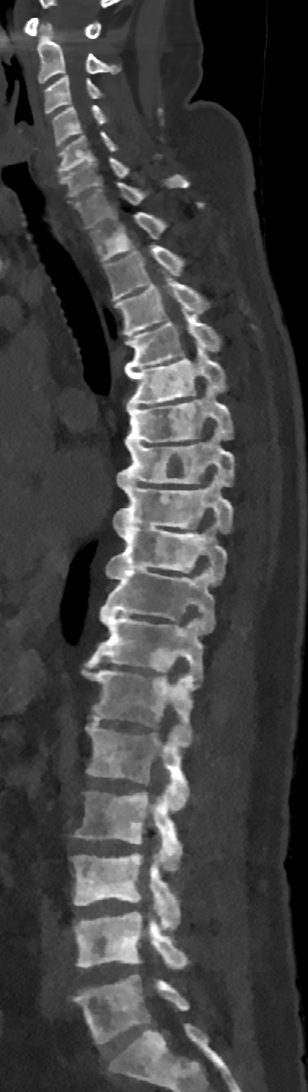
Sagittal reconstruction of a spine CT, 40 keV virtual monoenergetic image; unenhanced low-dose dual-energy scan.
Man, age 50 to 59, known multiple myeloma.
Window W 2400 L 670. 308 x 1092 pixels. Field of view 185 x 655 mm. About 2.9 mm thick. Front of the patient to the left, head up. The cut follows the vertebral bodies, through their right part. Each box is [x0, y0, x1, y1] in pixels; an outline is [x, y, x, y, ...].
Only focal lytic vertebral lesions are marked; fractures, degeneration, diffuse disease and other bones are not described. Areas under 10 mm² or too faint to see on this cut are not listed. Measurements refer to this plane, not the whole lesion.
The image shows C1 to L5.
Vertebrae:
C1: [25, 18, 100, 39]
C2: [38, 26, 121, 82]
C3: [44, 75, 100, 113]
C4: [52, 105, 106, 145]
C5: [58, 132, 115, 174]
C6: [59, 157, 128, 196]
C7: [70, 174, 188, 228]
T1: [90, 203, 202, 261]
T2: [104, 245, 183, 299]
T3: [116, 279, 209, 334]
T4: [126, 314, 221, 371]
T5: [127, 346, 226, 406]
T6: [127, 386, 234, 441]
T7: [126, 429, 234, 486]
T8: [117, 470, 232, 533]
T9: [106, 509, 226, 584]
T10: [101, 566, 214, 633]
T11: [83, 617, 203, 688]
T12: [89, 671, 193, 745]
L1: [87, 725, 188, 809]
L2: [75, 787, 182, 870]
L3: [70, 854, 180, 927]
L4: [74, 911, 186, 969]
L5: [75, 975, 188, 1043]
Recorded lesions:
- 11 x 8 mm focal osteolytic lesion, at [100, 220, 115, 235].
- 9 x 5 mm focal osteolytic lesion, at [161, 424, 170, 437].
- 15 x 11 mm focal osteolytic lesion, at [166, 454, 183, 477].
- 10 x 6 mm focal osteolytic lesion, at [93, 813, 103, 827].
- 8 x 4 mm focal osteolytic lesion, at [82, 864, 90, 876].
- 12 x 6 mm focal osteolytic lesion, at [96, 937, 105, 956].
- 23 x 11 mm focal osteolytic lesion, outline [92, 997, 95, 997, 97, 999, 98, 1004, 101, 1003, 101, 998, 103, 998, 104, 1002, 108, 1006, 108, 1012, 110, 1015, 110, 1019, 108, 1022, 112, 1027, 108, 1031, 104, 1031, 103, 1027, 98, 1022, 100, 1016, 98, 1014, 93, 1013, 88, 1007].